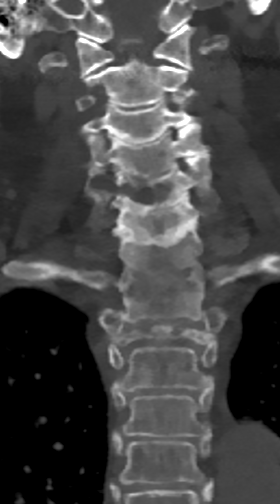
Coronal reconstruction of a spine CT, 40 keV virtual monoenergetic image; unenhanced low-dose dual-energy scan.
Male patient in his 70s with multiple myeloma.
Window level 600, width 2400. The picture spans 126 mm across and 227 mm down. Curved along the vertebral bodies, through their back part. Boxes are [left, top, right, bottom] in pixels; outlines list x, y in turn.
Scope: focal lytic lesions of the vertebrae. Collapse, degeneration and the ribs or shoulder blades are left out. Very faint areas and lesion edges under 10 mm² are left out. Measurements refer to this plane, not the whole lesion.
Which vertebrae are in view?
The image shows C1 to T6.
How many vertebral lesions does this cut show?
Two osteolytic lesions.
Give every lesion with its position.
Osteolytic lesion, 22 mm, at [121, 183, 170, 203].
Osteolytic lesion, 11 mm, at [132, 448, 144, 472].